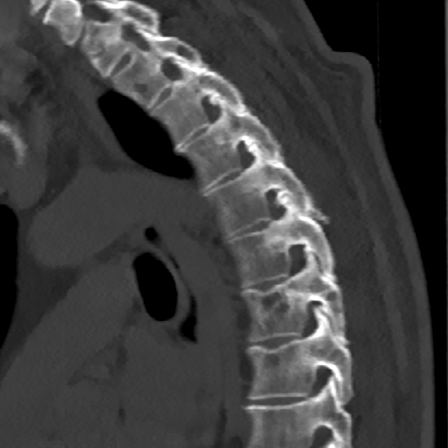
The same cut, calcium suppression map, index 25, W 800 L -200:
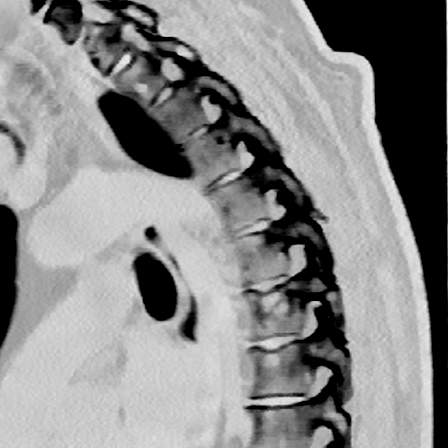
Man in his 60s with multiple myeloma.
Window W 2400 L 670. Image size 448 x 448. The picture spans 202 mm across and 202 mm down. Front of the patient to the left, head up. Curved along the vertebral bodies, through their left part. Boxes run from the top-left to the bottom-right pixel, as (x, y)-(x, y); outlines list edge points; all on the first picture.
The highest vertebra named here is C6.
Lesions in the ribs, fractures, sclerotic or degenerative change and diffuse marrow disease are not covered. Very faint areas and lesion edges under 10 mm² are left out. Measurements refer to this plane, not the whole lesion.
First image: spine CT, sagittal reformat, virtual monoenergetic reconstruction at 40 keV; low-dose technique without contrast.
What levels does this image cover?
Levels shown: C6 to T9.
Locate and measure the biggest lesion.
Focal osteolytic lesion, 18 by 12 mm, outline (137, 53) (145, 59) (139, 62) (141, 67) (140, 70) (132, 79) (139, 84) (146, 85) (146, 91) (143, 93) (135, 91) (132, 83) (120, 81) (126, 79) (124, 76) (126, 72) (137, 62).
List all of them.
Focal osteolytic lesion, 18 by 12 mm, outline (137, 53) (145, 59) (139, 62) (141, 67) (140, 70) (132, 79) (139, 84) (146, 85) (146, 91) (143, 93) (135, 91) (132, 83) (120, 81) (126, 79) (124, 76) (126, 72) (137, 62).
Focal osteolytic lesion, 4 by 3 mm, at (178, 47)-(185, 54).
Focal osteolytic lesion, 12 by 10 mm, at (262, 293)-(287, 318).
Focal osteolytic lesion, 9 by 7 mm, at (264, 355)-(279, 373).